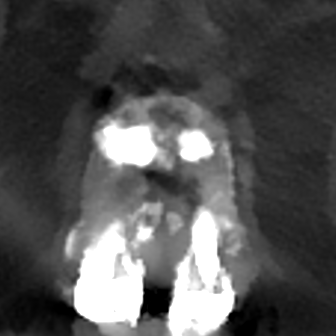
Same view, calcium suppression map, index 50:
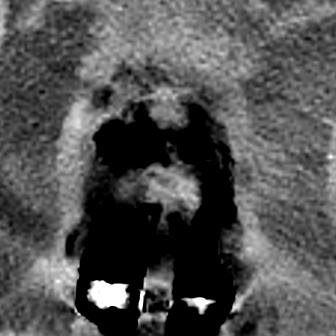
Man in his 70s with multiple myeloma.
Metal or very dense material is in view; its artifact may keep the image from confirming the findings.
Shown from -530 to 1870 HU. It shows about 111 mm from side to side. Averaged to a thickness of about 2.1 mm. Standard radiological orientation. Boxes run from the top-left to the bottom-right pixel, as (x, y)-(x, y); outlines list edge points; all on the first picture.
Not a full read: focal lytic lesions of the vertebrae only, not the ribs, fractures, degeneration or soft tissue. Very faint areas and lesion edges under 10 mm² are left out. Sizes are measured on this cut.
First image: axial CT slice, enlarged on the vertebra, monoenergetic 40 keV image; non-contrast, dual-layer spectral CT.
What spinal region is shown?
The slice lies in the thoracic spine.
Vertebra: (69, 96)-(245, 298).
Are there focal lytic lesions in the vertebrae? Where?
No focal lytic lesion is marked on this image.